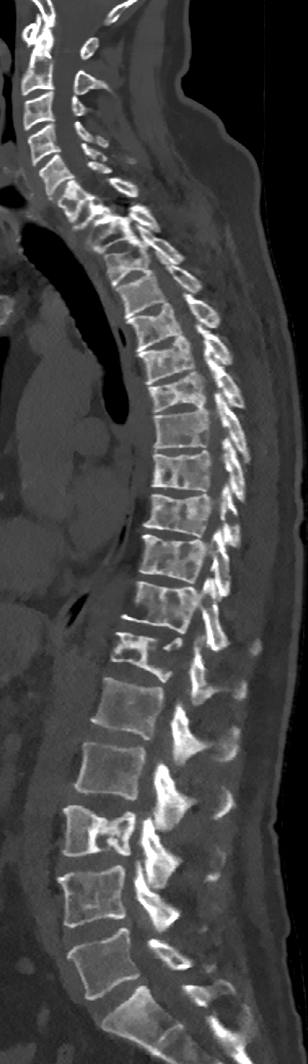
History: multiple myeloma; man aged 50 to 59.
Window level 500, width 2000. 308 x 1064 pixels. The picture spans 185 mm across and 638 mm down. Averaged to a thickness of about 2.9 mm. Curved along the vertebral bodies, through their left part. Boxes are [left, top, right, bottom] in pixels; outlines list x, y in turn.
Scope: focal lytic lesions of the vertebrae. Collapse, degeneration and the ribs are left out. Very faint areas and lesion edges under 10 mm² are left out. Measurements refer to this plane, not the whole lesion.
Sagittal reconstruction of a spine CT, virtual monoenergetic reconstruction at 40 keV; low-dose technique without contrast.
Vertebrae in view: C1 to L5.
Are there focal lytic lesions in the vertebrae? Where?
Lytic lesion, 1.0 x 0.8 cm, at [34, 61, 48, 74].
Lytic lesion, 0.6 x 0.3 cm, at [29, 105, 36, 112].
Lytic lesion, 0.6 x 0.3 cm, at [34, 151, 43, 156].
Lytic lesion, 0.4 x 0.3 cm, at [41, 138, 47, 142].
Lytic lesion, 1.8 x 0.8 cm, seen as 4 separate areas, of which the first was measured, [112, 242, 139, 257], [78, 207, 87, 223], [101, 234, 120, 244] and [62, 199, 76, 209].
Lytic lesion, 0.7 x 0.4 cm, at [108, 255, 117, 266].
Lytic lesion, 1.0 x 0.7 cm, at [144, 327, 157, 342].
Lytic lesion, 0.6 x 0.4 cm, at [164, 316, 171, 322].
Lytic lesion, 0.6 x 0.4 cm, at [165, 358, 171, 366].
Lytic lesion, 0.6 x 0.2 cm, at [179, 361, 189, 364].
Lytic lesion, 0.7 x 0.4 cm, at [159, 395, 166, 405].
Lytic lesion, 0.8 x 0.5 cm, at [181, 383, 193, 390].
Lytic lesion, 1.1 x 0.7 cm, at [174, 433, 191, 444].
Lytic lesion, 0.8 x 0.4 cm, at [199, 431, 206, 443].
Lytic lesion, 0.8 x 0.5 cm, at [163, 469, 170, 480].
Lytic lesion, 0.7 x 0.3 cm, at [178, 475, 183, 485].
Lytic lesion, 0.8 x 0.6 cm, at [186, 460, 196, 471].
Lytic lesion, 1.0 x 0.8 cm, seen as 3 separate areas, of which the first was measured, [159, 515, 175, 527], [179, 505, 185, 519] and [166, 502, 175, 507].
Lytic lesion, 0.9 x 0.7 cm, at [225, 512, 237, 525].
Lytic lesion, 1.1 x 0.6 cm, seen as 3 separate areas, of which the first was measured, [179, 543, 191, 558], [186, 562, 195, 578] and [157, 554, 173, 567].
Lytic lesion, 2.2 x 1.0 cm, outline [139, 604, 147, 607, 147, 610, 150, 614, 157, 611, 159, 613, 159, 617, 162, 618, 156, 618, 152, 622, 147, 618, 137, 619, 129, 616, 127, 613].
Lytic lesion, 0.9 x 0.6 cm, at [167, 592, 178, 604].
Lytic lesion, 1.0 x 0.7 cm, at [168, 614, 182, 627].
Lytic lesion, 1.2 x 0.7 cm, at [122, 649, 139, 660].
Lytic lesion, 2.0 x 1.5 cm, at [148, 643, 174, 670].
Lytic lesion, 1.1 x 0.7 cm, seen as 2 separate areas, of which the first was measured, [96, 836, 111, 848] and [119, 821, 126, 827].
Lytic lesion, 1.0 x 0.7 cm, seen as 2 separate areas, of which the first was measured, [68, 878, 82, 893] and [73, 895, 78, 906].